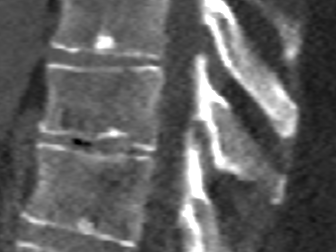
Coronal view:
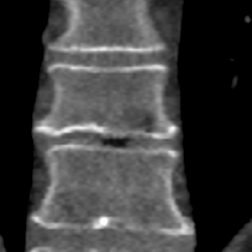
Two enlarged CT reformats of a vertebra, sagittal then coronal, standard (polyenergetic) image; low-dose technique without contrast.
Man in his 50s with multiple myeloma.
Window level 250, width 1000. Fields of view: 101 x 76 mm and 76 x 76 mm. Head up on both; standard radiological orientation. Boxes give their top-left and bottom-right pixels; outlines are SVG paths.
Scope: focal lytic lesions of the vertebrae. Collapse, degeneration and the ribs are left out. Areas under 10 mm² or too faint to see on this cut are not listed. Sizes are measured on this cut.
The pictures show the thoracic spine.
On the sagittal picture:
8 x 6 mm focal osteolytic lesion, at x1=62 y1=107 x2=84 y2=129.
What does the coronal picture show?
- 11 x 6 mm focal osteolytic lesion, at x1=123 y1=106 x2=154 y2=132.
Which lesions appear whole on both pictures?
The lesion at x1=62 y1=107 x2=84 y2=129 (sagittal) is the one at x1=123 y1=106 x2=154 y2=132 (coronal): 7 mm front to back, 9 mm side to side, 8 mm tall.